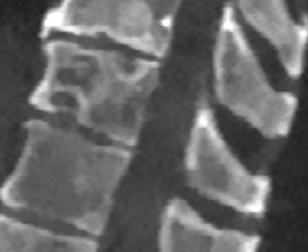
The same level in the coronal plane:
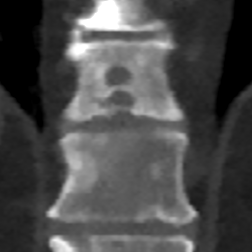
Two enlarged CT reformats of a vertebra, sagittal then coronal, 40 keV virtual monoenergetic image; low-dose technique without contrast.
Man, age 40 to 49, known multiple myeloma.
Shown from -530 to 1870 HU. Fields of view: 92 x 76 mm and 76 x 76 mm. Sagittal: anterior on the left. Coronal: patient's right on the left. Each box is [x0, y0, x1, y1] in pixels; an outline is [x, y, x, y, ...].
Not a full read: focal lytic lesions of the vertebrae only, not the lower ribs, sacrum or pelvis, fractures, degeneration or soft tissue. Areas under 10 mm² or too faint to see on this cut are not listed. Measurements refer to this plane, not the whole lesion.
Thoracic and lumbar spine.
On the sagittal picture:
[{"label": "focal osteolytic lesion", "size": "8 by 5 mm", "location": "[51, 92, 76, 107]"},
{"label": "focal osteolytic lesion", "size": "11 by 5 mm", "location": "[57, 68, 93, 86]"}]
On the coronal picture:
[{"label": "focal osteolytic lesion", "size": "8 by 4 mm", "location": "[107, 91, 133, 105]"},
{"label": "focal osteolytic lesion", "size": "7 by 5 mm", "location": "[108, 67, 130, 84]"}]
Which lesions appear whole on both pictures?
The lesion at [51, 92, 76, 107] (sagittal) is the one at [107, 91, 133, 105] (coronal): 8 mm front to back, 8 mm side to side, 5 mm tall.
The lesion at [57, 68, 93, 86] (sagittal) is the one at [108, 67, 130, 84] (coronal): 11 mm front to back, 7 mm side to side, 6 mm tall.